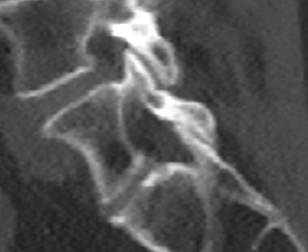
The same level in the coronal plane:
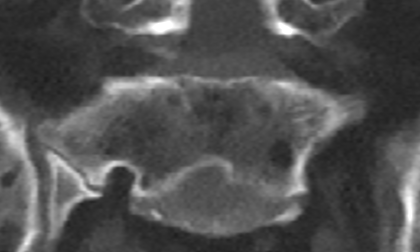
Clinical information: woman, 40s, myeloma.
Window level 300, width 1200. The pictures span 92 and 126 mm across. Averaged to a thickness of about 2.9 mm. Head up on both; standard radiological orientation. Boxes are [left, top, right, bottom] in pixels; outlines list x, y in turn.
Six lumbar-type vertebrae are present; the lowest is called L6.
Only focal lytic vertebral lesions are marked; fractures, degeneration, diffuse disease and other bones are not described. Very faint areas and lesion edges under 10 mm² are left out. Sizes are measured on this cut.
Sagittal and coronal CT close-ups of one vertebra, monoenergetic 80 keV image; non-contrast, dual-layer spectral CT.
The pictures show the lumbar spine.
Centered on L6. Also in view: L5.
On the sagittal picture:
5 x 3 mm focal osteolytic lesion, at [39, 36, 55, 47].
10 x 7 mm focal osteolytic lesion, at [105, 140, 130, 172].
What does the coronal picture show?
14 x 5 mm focal osteolytic lesion, outline [195, 105, 211, 107, 216, 112, 230, 107, 239, 110, 232, 114, 231, 123, 219, 123, 217, 116, 208, 119, 205, 115, 195, 114].
10 x 6 mm focal osteolytic lesion, at [269, 139, 290, 168].
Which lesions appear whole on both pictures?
Sagittal [105, 140, 130, 172] matches coronal [269, 139, 290, 168]; AP 8 mm, transverse 6 mm, craniocaudal 10 mm.